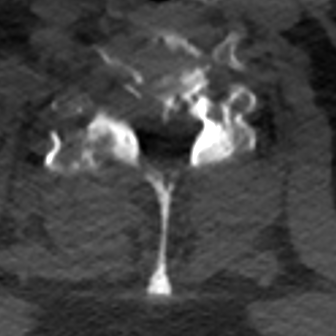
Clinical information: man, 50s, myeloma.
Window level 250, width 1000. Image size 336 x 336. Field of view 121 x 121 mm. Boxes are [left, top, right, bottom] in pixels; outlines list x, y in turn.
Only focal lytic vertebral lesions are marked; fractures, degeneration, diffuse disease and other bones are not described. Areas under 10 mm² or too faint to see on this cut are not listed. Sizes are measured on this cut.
Spine CT, axial close-up, conventional reconstruction; low-dose technique without contrast.
The slice lies in the cervical and thoracic spine.
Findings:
42 x 25 mm lytic lesion, seen as 2 separate areas, of which the first was measured, outline [159, 39, 172, 52, 181, 48, 186, 55, 213, 61, 209, 65, 180, 65, 178, 75, 164, 76, 162, 82, 169, 89, 159, 96, 162, 105, 159, 127, 135, 130, 126, 119, 109, 112, 106, 97, 117, 87, 137, 98, 141, 96, 136, 86, 144, 83, 144, 75, 139, 70, 124, 70, 122, 66, 133, 53] and [169, 104, 200, 127].
Summary: one lytic lesion.